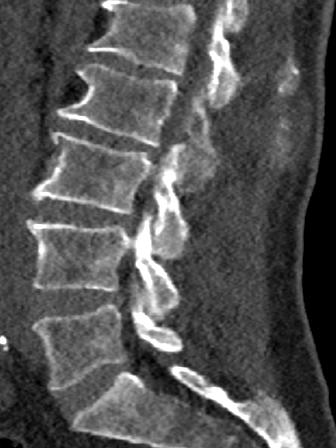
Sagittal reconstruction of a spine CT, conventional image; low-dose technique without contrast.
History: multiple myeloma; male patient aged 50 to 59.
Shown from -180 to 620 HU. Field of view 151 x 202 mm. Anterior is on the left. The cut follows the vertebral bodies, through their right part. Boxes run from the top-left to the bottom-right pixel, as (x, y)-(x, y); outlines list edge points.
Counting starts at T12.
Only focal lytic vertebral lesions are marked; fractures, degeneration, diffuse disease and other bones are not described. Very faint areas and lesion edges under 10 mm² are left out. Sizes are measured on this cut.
Levels shown: T12 to L5.
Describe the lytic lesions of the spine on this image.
No lytic lesion was outlined on this cut.